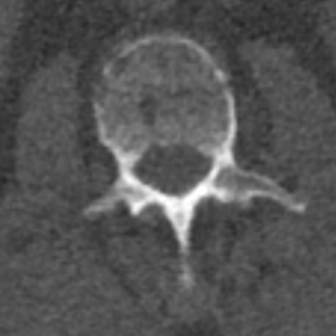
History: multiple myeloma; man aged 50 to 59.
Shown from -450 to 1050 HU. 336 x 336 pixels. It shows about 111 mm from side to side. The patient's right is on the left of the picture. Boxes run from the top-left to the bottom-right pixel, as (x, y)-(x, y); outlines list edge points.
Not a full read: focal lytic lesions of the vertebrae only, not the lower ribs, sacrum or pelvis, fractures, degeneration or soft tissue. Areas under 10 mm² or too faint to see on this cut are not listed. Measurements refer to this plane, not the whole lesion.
Spine CT, axial close-up, conventional reconstruction; low-dose, no contrast.
The slice lies in the lumbar spine.
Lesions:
8 x 5 mm osteolytic lesion, at (95, 77)-(109, 101). Osteolytic lesion, 7 x 5 mm, at (113, 58)-(129, 74). Osteolytic lesion, 10 x 5 mm, at (139, 96)-(153, 125). Osteolytic lesion, 6 x 4 mm, at (172, 87)-(189, 98). 5 x 3 mm osteolytic lesion, at (199, 85)-(212, 95).
Summary: five osteolytic lesions. Largest: 10 x 5 mm.